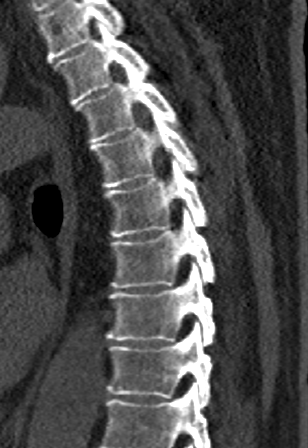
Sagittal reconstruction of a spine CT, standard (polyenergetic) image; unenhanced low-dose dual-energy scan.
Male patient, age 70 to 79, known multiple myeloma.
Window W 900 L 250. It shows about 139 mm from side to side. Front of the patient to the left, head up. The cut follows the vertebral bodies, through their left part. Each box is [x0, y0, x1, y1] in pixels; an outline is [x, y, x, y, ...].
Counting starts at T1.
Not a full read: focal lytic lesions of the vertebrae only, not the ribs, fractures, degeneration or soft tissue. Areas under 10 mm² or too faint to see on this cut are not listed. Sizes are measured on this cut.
The image shows T1 to T10.
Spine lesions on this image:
Osteolytic lesion, 8 x 5 mm, at [50, 18, 61, 34].
In all, one osteolytic lesion on this image.